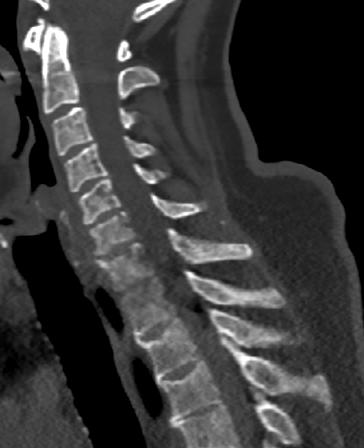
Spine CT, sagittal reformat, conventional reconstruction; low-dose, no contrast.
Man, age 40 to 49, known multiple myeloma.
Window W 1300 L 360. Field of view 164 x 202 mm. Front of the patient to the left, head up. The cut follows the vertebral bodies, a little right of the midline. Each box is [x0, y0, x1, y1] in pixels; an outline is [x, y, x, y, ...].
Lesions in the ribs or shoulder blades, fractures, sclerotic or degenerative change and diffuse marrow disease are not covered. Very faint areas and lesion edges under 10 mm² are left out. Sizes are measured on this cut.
Levels shown: C1 to T4.
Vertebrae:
C1: [25, 19, 130, 61]
C2: [39, 26, 159, 112]
C3: [51, 107, 135, 155]
C4: [64, 137, 154, 192]
C5: [79, 164, 168, 223]
C6: [90, 194, 202, 253]
C7: [97, 228, 252, 290]
T1: [123, 271, 284, 335]
T2: [136, 309, 302, 380]
T3: [160, 339, 330, 421]
T4: [173, 395, 298, 447]
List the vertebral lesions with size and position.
Lytic lesion, 5 x 4 mm, at [95, 188, 106, 196]. Lytic lesion, partly shown, at [199, 437, 207, 447].
Summary: two lytic lesions.